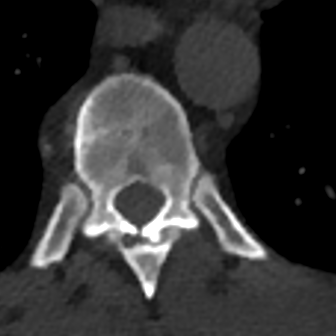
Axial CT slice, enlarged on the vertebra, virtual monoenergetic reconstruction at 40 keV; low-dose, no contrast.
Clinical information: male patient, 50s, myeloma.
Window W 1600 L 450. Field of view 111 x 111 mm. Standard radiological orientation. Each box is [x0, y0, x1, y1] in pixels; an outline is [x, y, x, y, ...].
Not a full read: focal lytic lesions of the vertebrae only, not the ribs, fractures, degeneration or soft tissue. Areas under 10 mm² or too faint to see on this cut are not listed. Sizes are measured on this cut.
The slice lies in the thoracic spine.
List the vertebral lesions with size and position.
No lytic lesion is recorded on this cut.